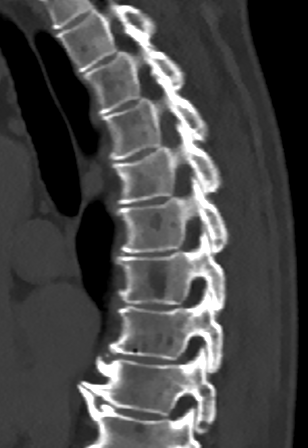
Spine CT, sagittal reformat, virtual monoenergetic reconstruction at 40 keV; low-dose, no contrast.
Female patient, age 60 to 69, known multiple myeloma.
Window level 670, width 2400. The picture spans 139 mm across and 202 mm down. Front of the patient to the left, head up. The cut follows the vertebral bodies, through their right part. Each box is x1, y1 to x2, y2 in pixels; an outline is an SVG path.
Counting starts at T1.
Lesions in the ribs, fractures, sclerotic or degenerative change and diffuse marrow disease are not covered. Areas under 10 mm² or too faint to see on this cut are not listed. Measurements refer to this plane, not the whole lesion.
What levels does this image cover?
Levels shown: T1 to T10.
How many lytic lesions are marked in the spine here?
Five focal lytic lesions.
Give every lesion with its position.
- 10 mm focal lytic lesion, at x1=101 y1=72 x2=122 y2=88.
- 7 mm focal lytic lesion, at x1=150 y1=214 x2=161 y2=229.
- 17 mm focal lytic lesion, at x1=148 y1=261 x2=166 y2=297.
- 6 mm focal lytic lesion, at x1=154 y1=334 x2=161 y2=346.
- 5 mm focal lytic lesion, at x1=166 y1=337 x2=172 y2=346.